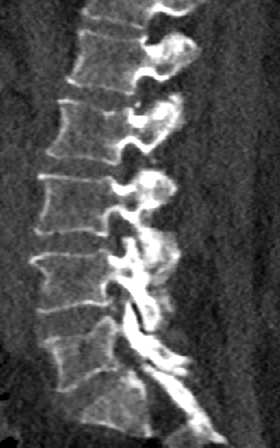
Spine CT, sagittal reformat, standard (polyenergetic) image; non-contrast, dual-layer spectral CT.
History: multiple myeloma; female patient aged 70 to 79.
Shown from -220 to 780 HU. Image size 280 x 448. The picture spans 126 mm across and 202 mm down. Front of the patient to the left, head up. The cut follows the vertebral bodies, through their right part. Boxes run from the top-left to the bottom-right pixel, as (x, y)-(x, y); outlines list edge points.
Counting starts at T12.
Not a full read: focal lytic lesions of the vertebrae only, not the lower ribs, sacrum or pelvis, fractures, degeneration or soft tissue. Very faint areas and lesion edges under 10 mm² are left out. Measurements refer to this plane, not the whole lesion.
Levels shown: T12 to L5.
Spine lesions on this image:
| Label | Size on this cut | Position |
|---|---|---|
| osteolytic lesion | 14 by 11 mm | outline (101, 184) (106, 184) (109, 187) (107, 193) (115, 193) (114, 197) (117, 199) (114, 202) (109, 202) (102, 211) (97, 208) (88, 207) (101, 200) (101, 197) (93, 192) (93, 187) |
| osteolytic lesion | 10 by 6 mm | (77, 340)-(91, 362) |